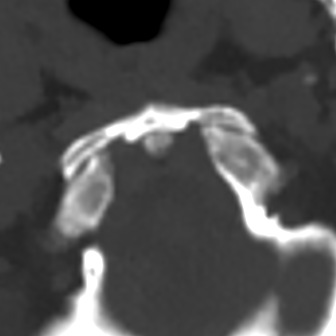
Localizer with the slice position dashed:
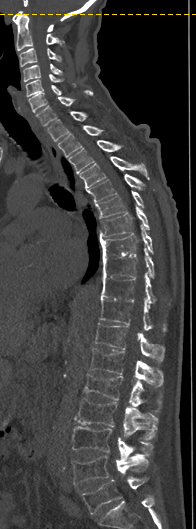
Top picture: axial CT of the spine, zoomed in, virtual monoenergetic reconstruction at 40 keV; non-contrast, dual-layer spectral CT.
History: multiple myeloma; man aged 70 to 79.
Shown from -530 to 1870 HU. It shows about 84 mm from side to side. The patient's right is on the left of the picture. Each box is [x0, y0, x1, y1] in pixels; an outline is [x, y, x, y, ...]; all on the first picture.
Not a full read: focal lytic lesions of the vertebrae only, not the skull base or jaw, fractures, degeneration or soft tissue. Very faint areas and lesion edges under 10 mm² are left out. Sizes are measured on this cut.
This is C1.
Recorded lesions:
No lytic lesion was outlined on this cut.